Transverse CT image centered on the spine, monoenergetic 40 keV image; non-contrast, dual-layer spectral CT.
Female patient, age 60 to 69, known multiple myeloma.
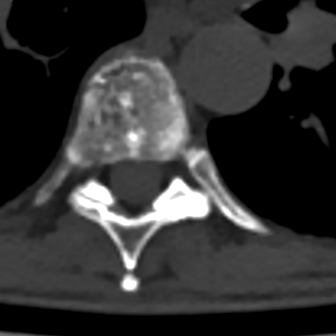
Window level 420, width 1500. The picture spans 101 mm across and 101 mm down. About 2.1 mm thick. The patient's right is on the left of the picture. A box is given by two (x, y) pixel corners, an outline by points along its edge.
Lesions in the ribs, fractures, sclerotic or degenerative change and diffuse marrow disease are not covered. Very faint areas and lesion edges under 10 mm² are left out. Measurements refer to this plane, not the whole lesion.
The slice lies in the thoracic spine.
Levels in the slice: T7 and T8.
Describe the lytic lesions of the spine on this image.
15 x 5 mm focal lytic lesion, in 3 parts (size of the first), outline (132, 63) (144, 63) (155, 74) (158, 83) (144, 72) (123, 70) (118, 75) (109, 74) (122, 64) (128, 66), (102, 76)-(139, 91) and (101, 112)-(119, 124).
Summary: one focal lytic lesion.